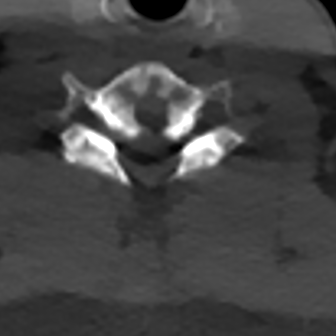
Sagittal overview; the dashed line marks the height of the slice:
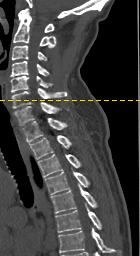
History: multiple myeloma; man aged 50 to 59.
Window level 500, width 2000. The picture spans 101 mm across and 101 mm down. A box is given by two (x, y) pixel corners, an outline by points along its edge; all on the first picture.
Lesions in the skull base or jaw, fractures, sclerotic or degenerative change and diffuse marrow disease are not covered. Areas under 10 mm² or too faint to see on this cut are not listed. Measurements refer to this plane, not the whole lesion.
Top picture: axial CT of the spine, zoomed in, 40 keV virtual monoenergetic image; unenhanced low-dose dual-energy scan.
Levels in the slice: C6 and C7.
C6 lies at (61, 65)-(227, 181).
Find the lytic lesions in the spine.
Focal osteolytic lesion, 21 x 15 mm, outline (151, 78) (159, 79) (156, 89) (158, 97) (168, 97) (176, 87) (185, 92) (184, 99) (173, 99) (166, 104) (165, 125) (157, 132) (141, 125) (135, 119) (133, 104) (118, 92) (118, 85) (124, 84) (141, 97) (146, 93).